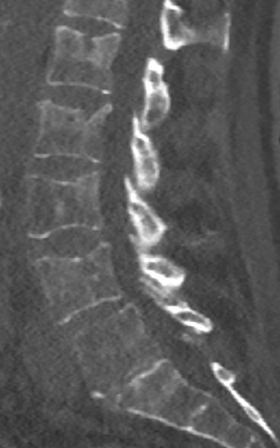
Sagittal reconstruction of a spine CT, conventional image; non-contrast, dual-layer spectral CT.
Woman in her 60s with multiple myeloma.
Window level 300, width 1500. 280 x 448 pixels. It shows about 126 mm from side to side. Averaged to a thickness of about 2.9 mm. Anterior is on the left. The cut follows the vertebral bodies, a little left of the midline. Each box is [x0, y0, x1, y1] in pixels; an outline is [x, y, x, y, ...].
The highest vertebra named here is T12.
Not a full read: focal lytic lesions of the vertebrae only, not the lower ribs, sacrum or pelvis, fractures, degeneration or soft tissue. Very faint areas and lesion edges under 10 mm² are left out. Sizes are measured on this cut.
Vertebrae in view: T12 to L5.
Vertebrae:
T12: [62, 0, 230, 50]
L1: [47, 26, 169, 127]
L2: [34, 101, 159, 189]
L3: [27, 172, 165, 246]
L4: [35, 236, 185, 324]
L5: [73, 292, 211, 381]
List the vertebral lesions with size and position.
Focal lytic lesion, 13 by 6 mm, at [51, 54, 70, 80]. 32 by 20 mm focal lytic lesion, outline [39, 181, 50, 188, 54, 188, 56, 185, 70, 186, 74, 192, 76, 204, 83, 210, 83, 213, 95, 214, 98, 220, 87, 223, 80, 221, 75, 216, 73, 221, 67, 222, 68, 214, 64, 201, 54, 197, 51, 202, 54, 205, 52, 223, 45, 225, 42, 220, 37, 222, 34, 217, 34, 206, 37, 204, 34, 200, 34, 190, 40, 183]. 5 by 4 mm focal lytic lesion, at [40, 262, 49, 272]. 9 by 6 mm focal lytic lesion, seen as 2 separate areas, of which the first was measured, [77, 262, 96, 274] and [97, 249, 106, 261].
Summary: four focal lytic lesions. Largest: 32 by 20 mm.